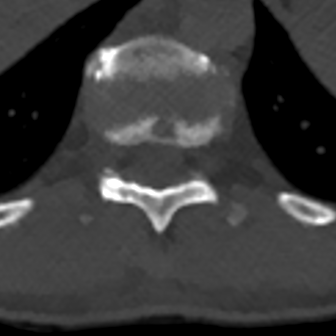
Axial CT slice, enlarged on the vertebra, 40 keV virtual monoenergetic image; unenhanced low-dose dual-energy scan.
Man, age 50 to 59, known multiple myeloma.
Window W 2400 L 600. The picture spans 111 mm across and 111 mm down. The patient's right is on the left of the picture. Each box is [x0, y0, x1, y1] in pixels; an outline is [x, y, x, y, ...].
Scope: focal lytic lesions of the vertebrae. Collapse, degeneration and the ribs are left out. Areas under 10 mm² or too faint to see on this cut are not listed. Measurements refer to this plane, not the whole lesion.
Thoracic spine.
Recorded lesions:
Focal lytic lesion, 8 by 5 mm, outline [157, 120, 171, 120, 173, 135, 159, 136, 153, 133, 152, 127].
Total: one focal lytic lesion.